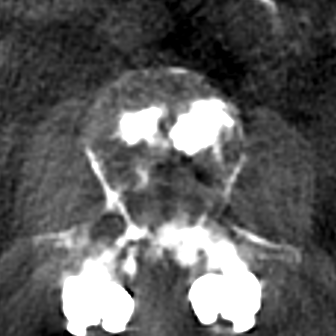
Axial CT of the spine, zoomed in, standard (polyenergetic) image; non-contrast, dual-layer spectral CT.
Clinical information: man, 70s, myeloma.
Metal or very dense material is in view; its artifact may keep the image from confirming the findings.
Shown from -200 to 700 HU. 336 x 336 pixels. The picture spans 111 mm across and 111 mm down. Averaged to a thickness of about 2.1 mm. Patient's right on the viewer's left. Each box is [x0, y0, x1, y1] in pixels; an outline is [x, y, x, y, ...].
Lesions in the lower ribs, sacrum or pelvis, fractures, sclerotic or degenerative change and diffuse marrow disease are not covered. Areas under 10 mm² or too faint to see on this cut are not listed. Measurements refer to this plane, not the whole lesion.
Lumbar spine.
Vertebra: [83, 67, 298, 301].
Recorded lesions:
No lytic lesion is recorded on this cut.